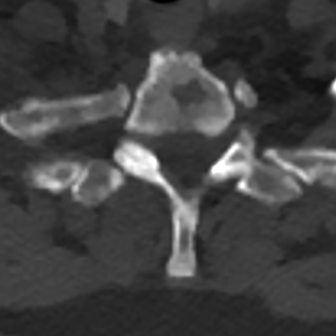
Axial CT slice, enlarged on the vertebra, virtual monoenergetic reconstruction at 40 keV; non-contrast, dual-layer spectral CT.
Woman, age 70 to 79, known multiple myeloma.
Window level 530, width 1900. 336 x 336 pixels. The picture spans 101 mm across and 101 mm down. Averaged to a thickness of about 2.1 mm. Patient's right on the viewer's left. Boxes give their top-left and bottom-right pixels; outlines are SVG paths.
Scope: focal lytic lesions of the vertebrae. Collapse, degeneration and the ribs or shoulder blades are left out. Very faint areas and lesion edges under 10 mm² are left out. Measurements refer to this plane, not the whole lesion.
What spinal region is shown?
Thoracic spine.
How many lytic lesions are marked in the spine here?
One focal osteolytic lesion.
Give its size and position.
- Focal osteolytic lesion, 11 x 7 mm, at x1=171 y1=81 x2=207 y2=103.